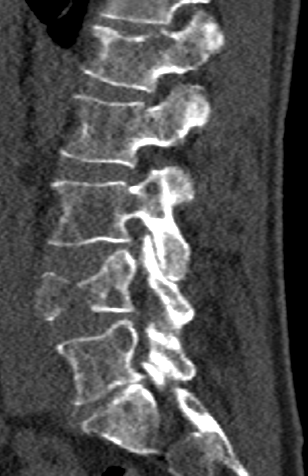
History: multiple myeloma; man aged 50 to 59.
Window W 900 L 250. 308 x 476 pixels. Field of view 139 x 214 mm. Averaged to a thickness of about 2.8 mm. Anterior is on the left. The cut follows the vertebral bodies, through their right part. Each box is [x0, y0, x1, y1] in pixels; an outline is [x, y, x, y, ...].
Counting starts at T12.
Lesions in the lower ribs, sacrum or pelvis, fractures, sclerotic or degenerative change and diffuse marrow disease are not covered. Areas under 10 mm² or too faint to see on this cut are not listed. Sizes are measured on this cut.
Sagittal reconstruction of a spine CT, conventional image; low-dose technique without contrast.
Vertebrae in view: T12 to L5.
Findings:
[{"label": "osteolytic lesion", "size": "13 mm", "location": "[145, 33, 174, 50]", "density": "about 80 HU inside"},
{"label": "osteolytic lesion", "size": "9 mm", "location": "[91, 122, 105, 137]"},
{"label": "osteolytic lesion", "size": "7 mm", "location": "[119, 107, 133, 122]"},
{"label": "osteolytic lesion", "size": "22 mm", "location": "in 2 parts (size of the first), outline [86, 195, 93, 195, 98, 199, 106, 196, 109, 198, 113, 207, 112, 230, 108, 230, 102, 235, 85, 238, 75, 228, 77, 223, 73, 219, 79, 214, 83, 197] and [61, 225, 76, 241]", "density": "about 50 HU inside"},
{"label": "osteolytic lesion", "size": "23 mm", "location": "[42, 284, 90, 310]", "density": "about 70 HU inside"},
{"label": "osteolytic lesion", "size": "10 mm", "location": "[104, 287, 123, 307]", "density": "about 70 HU inside"},
{"label": "osteolytic lesion", "size": "12 mm", "location": "[114, 326, 131, 351]", "density": "about 60 HU inside"}]